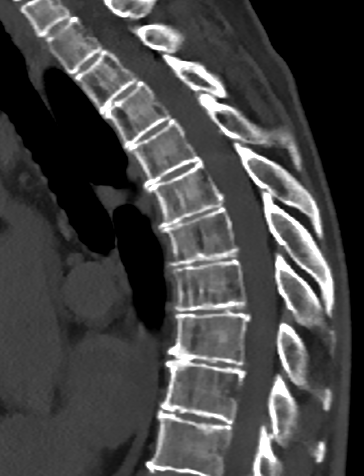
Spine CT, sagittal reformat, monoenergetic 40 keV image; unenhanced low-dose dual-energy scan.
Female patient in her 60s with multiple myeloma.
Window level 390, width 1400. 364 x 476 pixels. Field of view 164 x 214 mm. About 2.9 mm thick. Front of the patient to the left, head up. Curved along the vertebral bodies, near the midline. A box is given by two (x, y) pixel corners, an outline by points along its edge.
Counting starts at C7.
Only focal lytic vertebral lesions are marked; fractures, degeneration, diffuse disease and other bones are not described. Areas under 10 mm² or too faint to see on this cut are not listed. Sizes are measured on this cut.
Levels shown: C7 to T10.
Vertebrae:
C7: (22, 0)-(68, 36)
T1: (48, 0)-(154, 72)
T2: (76, 24)-(178, 113)
T3: (104, 56)-(224, 145)
T4: (130, 95)-(296, 182)
T5: (147, 146)-(320, 234)
T6: (161, 193)-(332, 310)
T7: (176, 255)-(319, 322)
T8: (169, 314)-(330, 402)
T9: (163, 362)-(322, 459)
T10: (147, 413)-(277, 475)
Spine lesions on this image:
15 by 6 mm lytic lesion, in 2 parts (size of the first), (86, 75)-(109, 102) and (104, 56)-(125, 80). Lytic lesion, 15 by 5 mm, at (116, 108)-(133, 138). Lytic lesion, 10 by 3 mm, at (189, 74)-(208, 85). Lytic lesion, 14 by 4 mm, at (143, 146)-(159, 175). 10 by 4 mm lytic lesion, at (193, 227)-(203, 249). 15 by 7 mm lytic lesion, outline (217, 219) (224, 219) (227, 235) (231, 242) (228, 249) (225, 249) (221, 243) (222, 240) (211, 229) (217, 225). Lytic lesion, 14 by 8 mm, at (182, 276)-(198, 305). 8 by 6 mm lytic lesion, at (226, 266)-(238, 280). Lytic lesion, 12 by 7 mm, at (190, 323)-(209, 349). Lytic lesion, 5 by 3 mm, at (218, 374)-(224, 384).
In all, ten lytic lesions on this image.